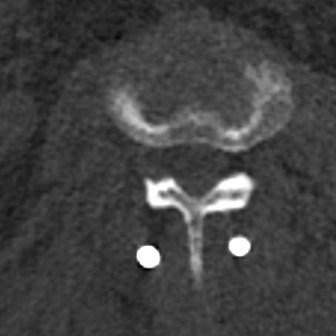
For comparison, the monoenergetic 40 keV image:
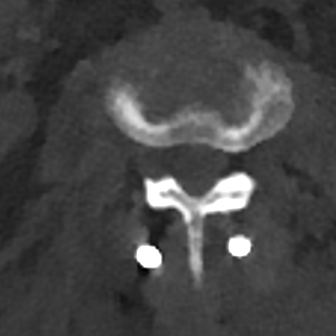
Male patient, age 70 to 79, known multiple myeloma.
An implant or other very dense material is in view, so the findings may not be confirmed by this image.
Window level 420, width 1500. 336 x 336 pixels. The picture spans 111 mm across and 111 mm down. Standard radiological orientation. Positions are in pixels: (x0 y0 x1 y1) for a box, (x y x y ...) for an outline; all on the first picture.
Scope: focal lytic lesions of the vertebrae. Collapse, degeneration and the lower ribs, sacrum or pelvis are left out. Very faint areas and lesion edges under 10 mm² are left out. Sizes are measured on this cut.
Top picture: axial CT of the spine, zoomed in, conventional reconstruction; low-dose technique without contrast.
Region: lumbar spine.
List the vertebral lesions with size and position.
No lytic lesion is recorded on this cut.